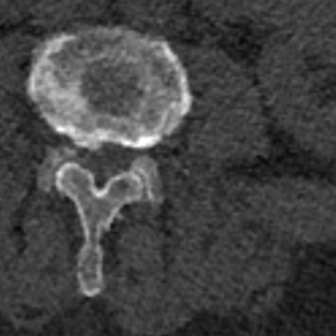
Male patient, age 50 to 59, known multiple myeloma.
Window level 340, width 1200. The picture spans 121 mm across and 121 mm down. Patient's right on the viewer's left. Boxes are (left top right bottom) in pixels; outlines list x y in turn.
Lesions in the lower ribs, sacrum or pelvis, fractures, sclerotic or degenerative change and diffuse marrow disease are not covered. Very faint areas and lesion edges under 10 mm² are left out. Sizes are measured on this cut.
Spine CT, axial close-up, standard (polyenergetic) image; low-dose, no contrast.
Region: lumbar spine.
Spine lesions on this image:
No lytic lesion is recorded on this cut.